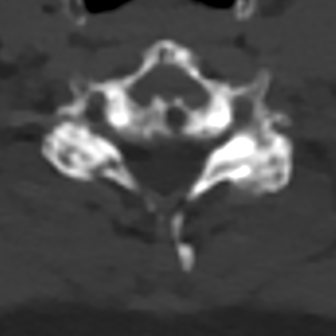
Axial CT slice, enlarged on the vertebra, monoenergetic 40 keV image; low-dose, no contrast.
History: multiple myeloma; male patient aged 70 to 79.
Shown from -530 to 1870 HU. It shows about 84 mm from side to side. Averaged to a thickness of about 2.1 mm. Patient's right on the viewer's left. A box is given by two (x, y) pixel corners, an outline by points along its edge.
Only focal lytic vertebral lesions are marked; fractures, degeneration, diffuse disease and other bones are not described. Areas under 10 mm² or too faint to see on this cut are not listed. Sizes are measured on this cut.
Region: cervical spine.
Spine lesions on this image:
Focal osteolytic lesion, 2.0 x 1.1 cm, at (130, 64)-(208, 106). Focal osteolytic lesion, 0.6 x 0.5 cm, at (167, 107)-(185, 129).
In all, two focal osteolytic lesions on this image. Largest: 2.0 x 1.1 cm.